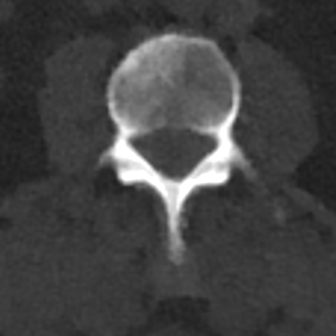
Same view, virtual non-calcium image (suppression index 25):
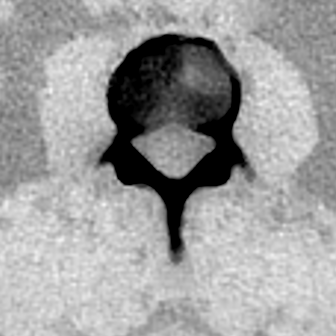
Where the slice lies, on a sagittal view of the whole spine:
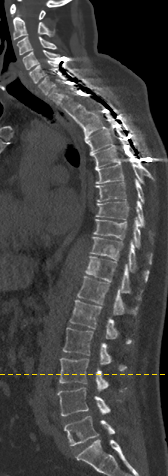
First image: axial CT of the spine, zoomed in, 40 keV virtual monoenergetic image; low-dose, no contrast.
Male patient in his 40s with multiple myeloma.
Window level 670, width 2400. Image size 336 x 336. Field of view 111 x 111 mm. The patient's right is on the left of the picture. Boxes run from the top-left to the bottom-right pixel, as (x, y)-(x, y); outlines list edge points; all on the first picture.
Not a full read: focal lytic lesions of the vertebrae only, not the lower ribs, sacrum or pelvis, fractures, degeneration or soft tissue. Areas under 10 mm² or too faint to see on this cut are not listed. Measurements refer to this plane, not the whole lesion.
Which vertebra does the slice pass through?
This is L3.
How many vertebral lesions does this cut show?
No focal lytic lesion is marked on this image.